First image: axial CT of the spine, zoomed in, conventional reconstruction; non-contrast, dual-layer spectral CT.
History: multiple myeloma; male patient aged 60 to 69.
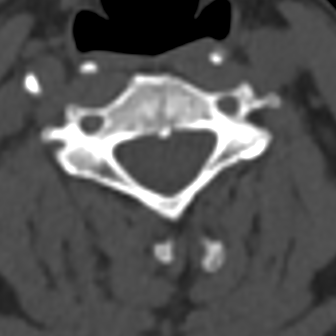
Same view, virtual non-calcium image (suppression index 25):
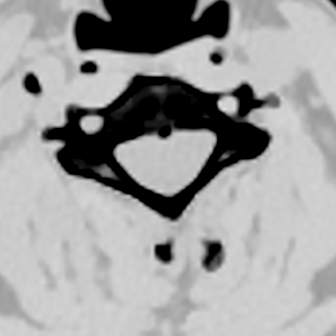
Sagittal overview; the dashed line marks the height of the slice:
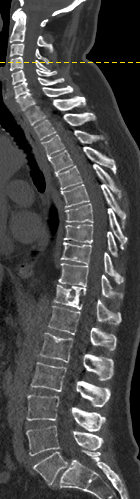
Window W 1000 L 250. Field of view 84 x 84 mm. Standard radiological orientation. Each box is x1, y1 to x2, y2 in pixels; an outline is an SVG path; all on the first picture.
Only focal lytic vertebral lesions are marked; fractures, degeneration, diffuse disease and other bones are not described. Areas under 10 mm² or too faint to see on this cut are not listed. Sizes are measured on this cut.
Levels in the slice: C3 and C4.
The vertebra's cross-section is at x1=42 y1=77 x2=279 y2=219.
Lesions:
No lytic lesion is recorded on this cut.